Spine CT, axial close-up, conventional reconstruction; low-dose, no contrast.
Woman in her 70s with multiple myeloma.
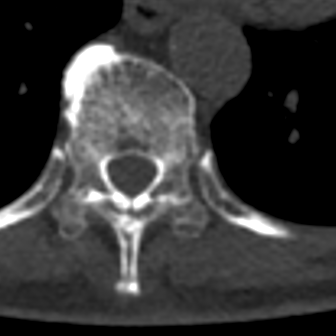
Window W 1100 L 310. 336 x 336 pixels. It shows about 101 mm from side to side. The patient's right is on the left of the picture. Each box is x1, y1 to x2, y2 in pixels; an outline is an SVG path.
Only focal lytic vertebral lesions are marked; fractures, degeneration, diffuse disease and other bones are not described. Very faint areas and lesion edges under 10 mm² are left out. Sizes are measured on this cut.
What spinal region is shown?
Thoracic spine.
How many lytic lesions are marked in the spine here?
One focal osteolytic lesion.
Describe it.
- Focal osteolytic lesion, 8 x 6 mm, seen as 2 separate areas, of which the first was measured, x1=124 y1=62 x2=146 y2=86 and x1=117 y1=137 x2=148 y2=149.